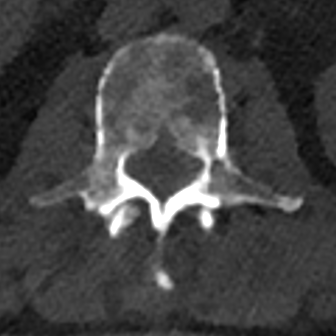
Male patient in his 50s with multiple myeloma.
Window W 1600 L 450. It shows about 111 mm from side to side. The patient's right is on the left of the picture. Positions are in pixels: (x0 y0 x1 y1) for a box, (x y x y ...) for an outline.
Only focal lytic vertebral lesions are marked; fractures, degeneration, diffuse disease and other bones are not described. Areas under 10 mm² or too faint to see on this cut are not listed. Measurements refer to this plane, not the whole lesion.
Transverse CT image centered on the spine, virtual monoenergetic reconstruction at 40 keV; low-dose technique without contrast.
Lumbar spine.
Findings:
| Finding | Size | Location |
|---|---|---|
| osteolytic lesion | 6 x 3 mm | (71 177 86 190) |
| osteolytic lesion | 12 x 9 mm | (104 68 137 102) |
| osteolytic lesion | 9 x 6 mm | (155 125 173 152) |
| osteolytic lesion | 21 x 12 mm | (185 69 221 128) |